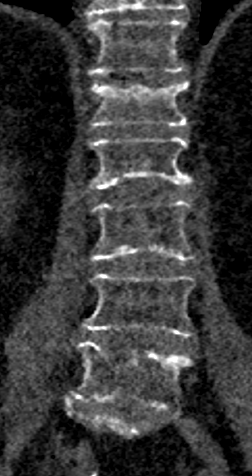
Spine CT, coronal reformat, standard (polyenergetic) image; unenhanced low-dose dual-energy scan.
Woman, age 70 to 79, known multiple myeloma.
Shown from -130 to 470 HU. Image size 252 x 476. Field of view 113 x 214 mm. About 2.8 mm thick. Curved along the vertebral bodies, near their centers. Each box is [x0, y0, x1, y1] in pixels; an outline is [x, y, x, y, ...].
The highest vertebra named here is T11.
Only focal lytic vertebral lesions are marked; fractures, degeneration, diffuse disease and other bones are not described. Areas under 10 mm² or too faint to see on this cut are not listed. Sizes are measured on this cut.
Vertebrae in view: T11 to L5.
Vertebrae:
T11: [87, 0, 185, 14]; T12: [89, 20, 185, 73]; L1: [90, 82, 188, 126]; L2: [90, 138, 191, 188]; L3: [92, 202, 193, 259]; L4: [84, 274, 193, 336]; L5: [71, 341, 190, 407]
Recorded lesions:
Lytic lesion, 10 x 6 mm, at [101, 300, 116, 316].
Total: one lytic lesion.